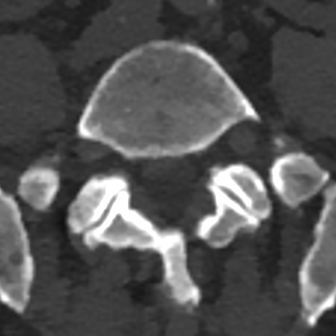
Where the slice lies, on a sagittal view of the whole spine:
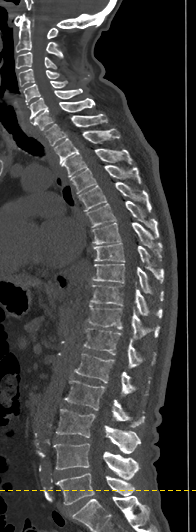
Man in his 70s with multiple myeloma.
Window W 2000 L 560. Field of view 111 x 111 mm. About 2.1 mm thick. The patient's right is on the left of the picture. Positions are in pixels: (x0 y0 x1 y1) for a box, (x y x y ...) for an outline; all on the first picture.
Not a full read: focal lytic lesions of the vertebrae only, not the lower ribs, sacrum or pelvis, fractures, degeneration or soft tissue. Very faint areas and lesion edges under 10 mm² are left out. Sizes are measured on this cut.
Top picture: axial CT slice, enlarged on the vertebra, 40 keV virtual monoenergetic image; non-contrast, dual-layer spectral CT.
This is L5.
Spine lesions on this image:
No lytic lesion was outlined on this cut.